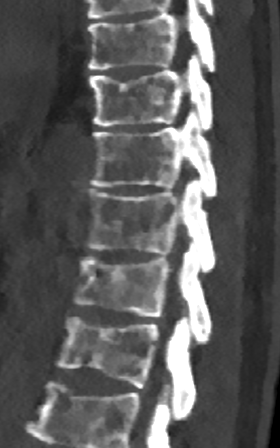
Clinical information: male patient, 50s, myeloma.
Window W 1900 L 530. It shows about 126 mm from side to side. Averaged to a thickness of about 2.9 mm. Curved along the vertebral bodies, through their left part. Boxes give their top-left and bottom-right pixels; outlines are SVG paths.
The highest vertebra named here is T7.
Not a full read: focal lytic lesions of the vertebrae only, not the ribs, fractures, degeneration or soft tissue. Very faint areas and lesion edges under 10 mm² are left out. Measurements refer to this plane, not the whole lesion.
Sagittal reconstruction of a spine CT, virtual monoenergetic reconstruction at 40 keV; low-dose technique without contrast.
The image shows T7 to L2.
Vertebrae:
T7: x1=87 y1=0 x2=212 y2=17
T8: x1=88 y1=0 x2=214 y2=70
T9: x1=90 y1=57 x2=212 y2=128
T10: x1=92 y1=113 x2=216 y2=197
T11: x1=88 y1=181 x2=214 y2=271
T12: x1=75 y1=243 x2=209 y2=342
L1: x1=57 y1=318 x2=195 y2=417
L2: x1=27 y1=382 x2=169 y2=447
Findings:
Partly visible focal osteolytic lesion, at x1=98 y1=0 x2=119 y2=10. Focal osteolytic lesion, 2.0 x 1.2 cm, outline M124 34L136 36L133 41L136 49L133 52L116 53L115 55L117 58H122L120 62L99 61L96 56V45H107L111 42L118 48L124 49L131 44L127 40H122L124 38L123 36L118 37Z. 2.2 x 1.5 cm focal osteolytic lesion, seen as 2 separate areas, of which the first was measured, outline M109 85L116 86L117 91L122 94L131 88L142 87L144 89V97L142 99L146 102V108L144 109L139 103V100L134 96L122 95L114 99L107 98L106 107L113 101L118 108L122 106L125 100L130 104L126 115H116L107 119L105 116L106 112L103 100L109 90Z and x1=156 y1=82 x2=174 y2=100. Focal osteolytic lesion, 3.2 x 1.9 cm, outline M142 137L158 138L157 141L161 144L156 148L170 153L147 158L159 162L153 177L151 178L150 172H145L141 179L130 173L129 179L107 181L105 165L114 163L120 167L123 164H129L130 157L121 149L130 148L133 139Z. Focal osteolytic lesion, 2.4 x 1.3 cm, seen as 2 separate areas, of which the first was measured, outline M142 202L150 203V206L156 210H168L169 214L167 219L161 223H151L148 226V231L137 229L131 235H122L125 219L135 221L141 218Z and x1=101 y1=199 x2=120 y2=226. Focal osteolytic lesion, 1.0 x 0.8 cm, seen as 3 separate areas, of which the first was measured, x1=126 y1=269 x2=144 y2=287, x1=96 y1=268 x2=110 y2=287 and x1=85 y1=289 x2=97 y2=297. 0.6 x 0.2 cm focal osteolytic lesion, at x1=69 y1=349 x2=74 y2=361. 1.8 x 1.1 cm focal osteolytic lesion, seen as 2 separate areas, of which the first was measured, x1=109 y1=332 x2=148 y2=358 and x1=75 y1=329 x2=98 y2=345. 0.5 x 0.4 cm focal osteolytic lesion, at x1=83 y1=353 x2=91 y2=363. Focal osteolytic lesion, 1.0 x 0.5 cm, at x1=118 y1=365 x2=140 y2=375. 1.7 x 0.8 cm focal osteolytic lesion, seen as 2 separate areas, of which the first was measured, outline M59 393L67 395L72 403L68 410L62 413L61 424L56 428H49L48 425L52 422V413L56 411L54 406L58 402Z and outline M112 405L115 406L122 416L123 429H112L110 433L107 431H98L97 429H103L105 427L107 410Z.
Total: eleven focal osteolytic lesions.